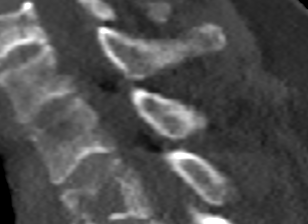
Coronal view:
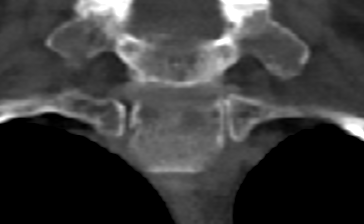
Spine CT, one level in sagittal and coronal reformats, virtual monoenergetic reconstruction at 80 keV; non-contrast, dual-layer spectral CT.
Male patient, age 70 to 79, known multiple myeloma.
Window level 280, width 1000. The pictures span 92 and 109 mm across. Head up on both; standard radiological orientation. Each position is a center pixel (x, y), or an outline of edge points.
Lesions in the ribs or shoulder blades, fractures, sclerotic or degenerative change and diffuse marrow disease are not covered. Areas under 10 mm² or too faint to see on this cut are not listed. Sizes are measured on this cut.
The pictures show the cervical and thoracic spine.
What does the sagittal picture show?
- Lytic lesion, 0.8 x 0.6 cm, at center (58, 129).
- Lytic lesion, 1.4 x 1.0 cm, at center (102, 200).
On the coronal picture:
- Lytic lesion, 0.6 x 0.4 cm, at center (148, 113).
- Lytic lesion, 0.7 x 0.5 cm, at center (192, 120).
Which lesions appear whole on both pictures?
Sagittal center (58, 129) matches coronal center (192, 120); AP 8 mm, transverse 7 mm, craniocaudal 6 mm.